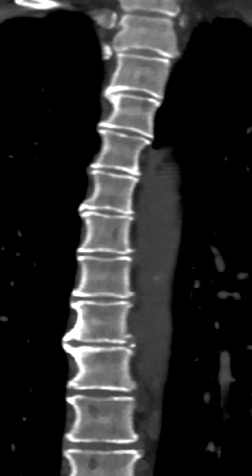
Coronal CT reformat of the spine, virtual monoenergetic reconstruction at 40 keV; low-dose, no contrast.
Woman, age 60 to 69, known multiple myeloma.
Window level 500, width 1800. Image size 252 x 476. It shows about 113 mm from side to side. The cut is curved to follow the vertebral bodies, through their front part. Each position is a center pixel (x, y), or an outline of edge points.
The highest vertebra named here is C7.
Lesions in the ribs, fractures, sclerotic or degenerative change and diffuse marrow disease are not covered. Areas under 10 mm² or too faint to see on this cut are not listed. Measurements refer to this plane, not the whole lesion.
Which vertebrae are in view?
Vertebrae in view: C7 to T11.
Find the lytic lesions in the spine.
4 by 3 mm focal osteolytic lesion, at center (93, 410).
5 by 3 mm focal osteolytic lesion, at center (93, 464).